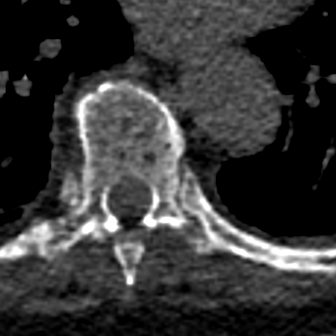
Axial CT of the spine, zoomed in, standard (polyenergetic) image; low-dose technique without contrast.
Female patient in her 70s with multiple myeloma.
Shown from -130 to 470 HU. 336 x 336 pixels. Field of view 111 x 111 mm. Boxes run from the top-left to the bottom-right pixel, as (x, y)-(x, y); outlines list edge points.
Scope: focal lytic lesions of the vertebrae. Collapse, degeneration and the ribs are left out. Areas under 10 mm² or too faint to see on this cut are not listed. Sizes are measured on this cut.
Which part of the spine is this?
Region: thoracic spine.
Vertebra: (39, 82)-(211, 257).
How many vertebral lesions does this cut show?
One focal osteolytic lesion.
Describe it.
7 x 4 mm focal osteolytic lesion, at (137, 123)-(154, 137).